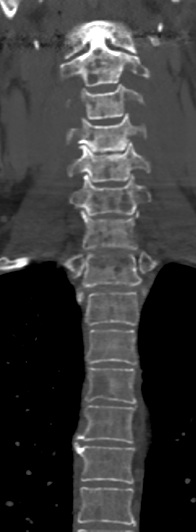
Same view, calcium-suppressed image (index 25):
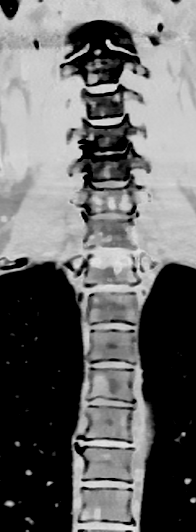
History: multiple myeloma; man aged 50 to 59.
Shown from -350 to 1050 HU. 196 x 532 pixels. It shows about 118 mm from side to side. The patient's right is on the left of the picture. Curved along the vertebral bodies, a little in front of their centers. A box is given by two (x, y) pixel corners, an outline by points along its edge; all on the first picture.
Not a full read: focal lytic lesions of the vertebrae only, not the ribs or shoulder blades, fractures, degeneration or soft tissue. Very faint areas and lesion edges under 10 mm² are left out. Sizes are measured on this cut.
First image: spine CT, coronal reformat, conventional image; low-dose technique without contrast.
Vertebrae in view: C1 to T8.
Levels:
C1: (65, 20)-(158, 58); C2: (60, 34)-(149, 86); C3: (81, 84)-(143, 119); C4: (66, 114)-(145, 150); C5: (68, 145)-(150, 181); C6: (69, 176)-(150, 214); C7: (81, 212)-(137, 249); T1: (81, 253)-(140, 286); T2: (84, 292)-(139, 325); T3: (85, 330)-(137, 364); T4: (85, 368)-(135, 403); T5: (77, 406)-(134, 442); T6: (75, 445)-(134, 483); T7: (76, 487)-(134, 523); T8: (76, 530)-(132, 531)
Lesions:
| Label | Size on this cut | Position |
|---|---|---|
| osteolytic lesion | 0.7 x 0.5 cm | in 3 parts (size of the first), (88, 74)-(96, 83), (95, 59)-(100, 67) and (86, 64)-(91, 70) |
| osteolytic lesion | 0.7 x 0.3 cm | (86, 99)-(95, 106) |
| osteolytic lesion | 0.5 x 0.3 cm | (88, 133)-(93, 139) |
| osteolytic lesion | 0.6 x 0.3 cm | (104, 168)-(109, 177) |
| osteolytic lesion | 1.2 x 0.7 cm | in 3 parts (size of the first), (120, 190)-(131, 210), (109, 198)-(115, 208) and (93, 196)-(101, 204) |
| osteolytic lesion | 0.8 x 0.3 cm | (99, 236)-(111, 240) |
| osteolytic lesion | 0.7 x 0.3 cm | (129, 233)-(135, 243) |
| osteolytic lesion | 0.6 x 0.4 cm | in 2 parts (size of the first), (119, 257)-(128, 264) and (114, 267)-(121, 273) |
| osteolytic lesion | 0.9 x 0.5 cm | (90, 310)-(98, 321) |
| osteolytic lesion | 0.8 x 0.5 cm | (90, 350)-(102, 358) |
| osteolytic lesion | 1.5 x 1.2 cm | (91, 376)-(112, 396) |
| osteolytic lesion | 0.7 x 0.3 cm | (121, 415)-(126, 426) |
| osteolytic lesion | 0.5 x 0.3 cm | (101, 453)-(109, 458) |
| osteolytic lesion | 1.3 x 0.6 cm | (81, 508)-(100, 519) |